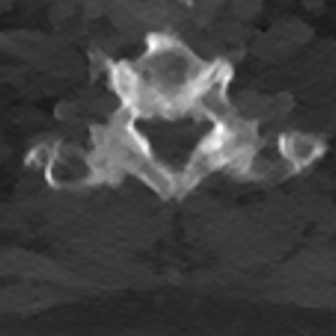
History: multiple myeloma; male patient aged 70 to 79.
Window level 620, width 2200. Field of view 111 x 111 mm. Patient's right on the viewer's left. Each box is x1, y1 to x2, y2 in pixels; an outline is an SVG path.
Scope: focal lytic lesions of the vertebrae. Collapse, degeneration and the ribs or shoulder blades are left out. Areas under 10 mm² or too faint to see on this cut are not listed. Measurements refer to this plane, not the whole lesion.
Spine CT, axial close-up, virtual monoenergetic reconstruction at 40 keV; low-dose, no contrast.
Region: cervical and thoracic spine.
Recorded lesions:
- 6 by 5 mm lytic lesion, at x1=169 y1=56 x2=186 y2=72.